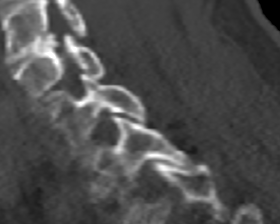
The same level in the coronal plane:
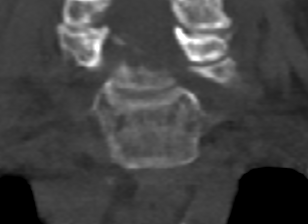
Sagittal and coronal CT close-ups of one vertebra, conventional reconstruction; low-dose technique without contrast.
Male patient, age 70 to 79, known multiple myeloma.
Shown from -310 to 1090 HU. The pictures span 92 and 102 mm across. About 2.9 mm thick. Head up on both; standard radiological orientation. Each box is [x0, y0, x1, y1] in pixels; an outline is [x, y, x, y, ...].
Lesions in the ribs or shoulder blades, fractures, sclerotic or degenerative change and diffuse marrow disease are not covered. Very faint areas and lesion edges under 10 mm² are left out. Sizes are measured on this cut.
The pictures show the cervical and thoracic spine.
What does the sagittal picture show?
6 by 5 mm osteolytic lesion, at [60, 103, 74, 119].
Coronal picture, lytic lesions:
5 by 4 mm osteolytic lesion, at [99, 95, 111, 109]. 7 by 4 mm osteolytic lesion, at [114, 116, 126, 133]. 6 by 4 mm osteolytic lesion, at [120, 143, 139, 156]. Osteolytic lesion, 4 by 3 mm, at [166, 113, 175, 124].
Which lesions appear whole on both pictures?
Sagittal [60, 103, 74, 119] matches coronal [99, 95, 111, 109].